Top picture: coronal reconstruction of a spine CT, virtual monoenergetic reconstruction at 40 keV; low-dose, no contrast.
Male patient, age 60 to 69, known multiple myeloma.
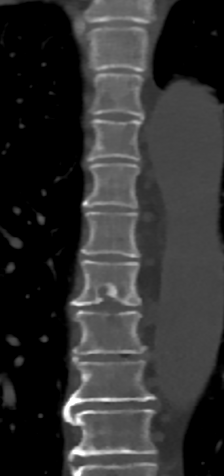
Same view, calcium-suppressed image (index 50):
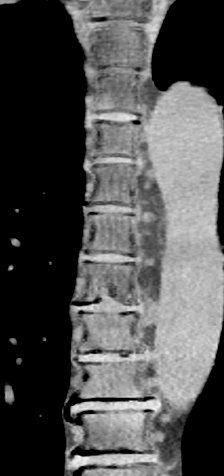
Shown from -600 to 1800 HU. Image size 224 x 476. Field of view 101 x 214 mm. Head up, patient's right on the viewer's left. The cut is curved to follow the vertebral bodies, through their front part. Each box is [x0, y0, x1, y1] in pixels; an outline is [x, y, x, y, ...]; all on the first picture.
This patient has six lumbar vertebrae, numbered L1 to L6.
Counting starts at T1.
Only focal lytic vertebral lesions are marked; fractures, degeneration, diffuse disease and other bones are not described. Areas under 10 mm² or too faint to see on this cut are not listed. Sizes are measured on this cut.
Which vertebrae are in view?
Vertebrae in view: T1 to T11.
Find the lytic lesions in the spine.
- 0.6 x 0.4 cm osteolytic lesion, at [100, 90, 109, 99].
- 0.8 x 0.4 cm osteolytic lesion, at [98, 287, 112, 299].
- 0.7 x 0.6 cm osteolytic lesion, at [106, 314, 120, 327].